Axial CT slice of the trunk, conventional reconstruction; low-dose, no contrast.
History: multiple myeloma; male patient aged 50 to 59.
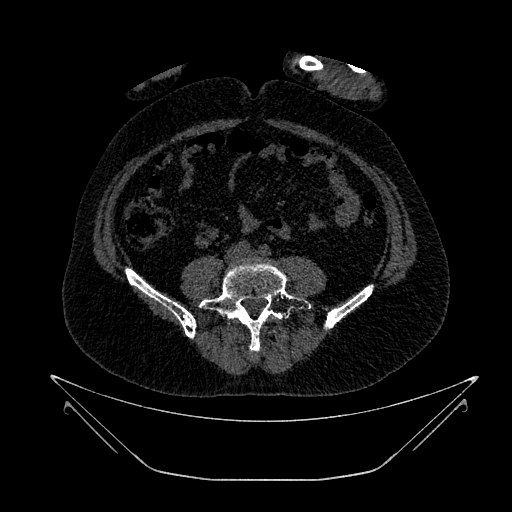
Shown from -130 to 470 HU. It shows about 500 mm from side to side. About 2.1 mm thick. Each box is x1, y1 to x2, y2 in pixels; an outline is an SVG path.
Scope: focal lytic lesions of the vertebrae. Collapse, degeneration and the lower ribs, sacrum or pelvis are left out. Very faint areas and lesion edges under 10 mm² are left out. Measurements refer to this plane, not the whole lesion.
The slice lies in the lumbar spine.
The vertebra's cross-section is at x1=199 y1=265 x2=310 y2=350.
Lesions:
Lytic lesion, 0.7 x 0.5 cm, at x1=251 y1=289 x2=255 y2=295.
Lytic lesion, 2.0 x 1.7 cm, at x1=271 y1=295 x2=289 y2=312.